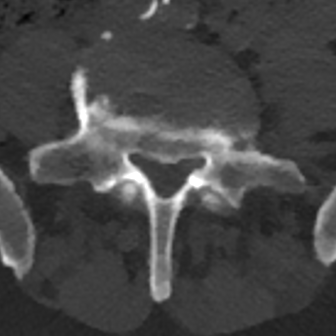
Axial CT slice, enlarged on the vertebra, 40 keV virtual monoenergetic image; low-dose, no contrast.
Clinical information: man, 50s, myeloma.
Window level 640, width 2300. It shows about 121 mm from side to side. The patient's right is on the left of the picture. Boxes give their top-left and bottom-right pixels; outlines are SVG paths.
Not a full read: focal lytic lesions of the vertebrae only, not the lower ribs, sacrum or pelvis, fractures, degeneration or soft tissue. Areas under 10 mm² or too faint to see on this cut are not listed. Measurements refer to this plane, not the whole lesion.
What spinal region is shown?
Lumbar spine.
The vertebra's cross-section is at x1=30 y1=73 x2=304 y2=300.
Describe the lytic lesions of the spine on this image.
No lytic lesion was outlined on this cut.